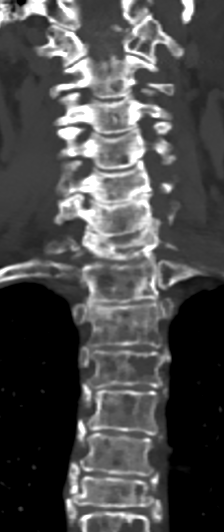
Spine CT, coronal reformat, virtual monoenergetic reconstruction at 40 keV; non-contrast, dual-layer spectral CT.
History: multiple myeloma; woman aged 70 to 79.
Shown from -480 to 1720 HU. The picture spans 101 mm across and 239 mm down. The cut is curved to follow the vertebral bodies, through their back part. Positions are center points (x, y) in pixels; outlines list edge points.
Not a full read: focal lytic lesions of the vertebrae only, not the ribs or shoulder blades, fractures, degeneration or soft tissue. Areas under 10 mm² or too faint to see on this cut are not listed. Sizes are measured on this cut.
Vertebrae in view: C1 to T7.
Findings:
Lytic lesion, 6 x 4 mm, at center (121, 224). 11 x 8 mm lytic lesion, at center (106, 282). 5 x 4 mm lytic lesion, at center (152, 335). 7 x 5 mm lytic lesion, at center (110, 364). Lytic lesion, 14 x 9 mm, at center (143, 366). 8 x 5 mm lytic lesion, at center (129, 404). Lytic lesion, partly visible, at center (131, 525).
In all, seven lytic lesions on this image.